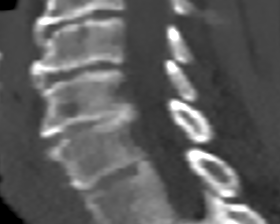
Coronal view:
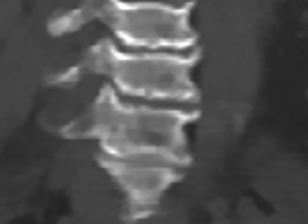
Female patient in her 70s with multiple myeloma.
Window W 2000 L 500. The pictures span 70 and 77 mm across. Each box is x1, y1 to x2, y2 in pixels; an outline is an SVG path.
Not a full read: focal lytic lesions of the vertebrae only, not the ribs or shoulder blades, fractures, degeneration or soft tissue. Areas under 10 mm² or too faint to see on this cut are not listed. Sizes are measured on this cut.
Sagittal and coronal CT close-ups of one vertebra, monoenergetic 40 keV image; low-dose technique without contrast.
Cervical and thoracic spine.
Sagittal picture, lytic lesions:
| Finding | Size | Location |
|---|---|---|
| lytic lesion | 4 x 3 mm | x1=61 y1=101 x2=77 y2=114 |
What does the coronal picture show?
| Label | Size on this cut | Position |
|---|---|---|
| lytic lesion | 6 x 3 mm | x1=142 y1=130 x2=164 y2=145 |
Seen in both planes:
The lesion at x1=61 y1=101 x2=77 y2=114 (sagittal) is the one at x1=142 y1=130 x2=164 y2=145 (coronal).